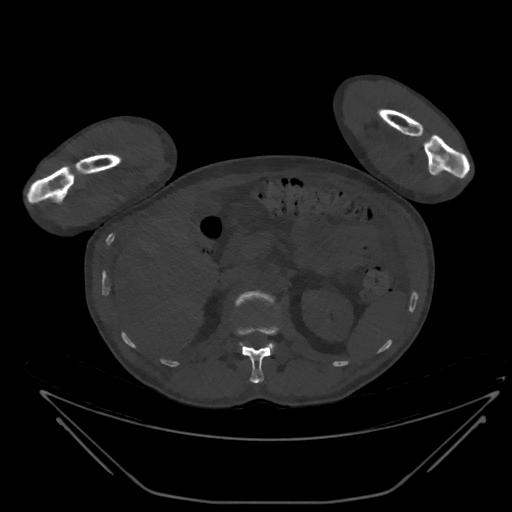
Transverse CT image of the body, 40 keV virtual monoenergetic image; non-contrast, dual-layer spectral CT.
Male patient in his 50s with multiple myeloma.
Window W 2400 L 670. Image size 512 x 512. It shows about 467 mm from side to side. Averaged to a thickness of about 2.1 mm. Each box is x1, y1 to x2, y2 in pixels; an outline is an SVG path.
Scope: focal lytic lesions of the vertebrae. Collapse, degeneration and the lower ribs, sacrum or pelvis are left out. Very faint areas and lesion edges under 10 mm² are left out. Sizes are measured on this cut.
The slice lies in the lumbar spine.
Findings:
No focal lytic lesion is marked on this image.